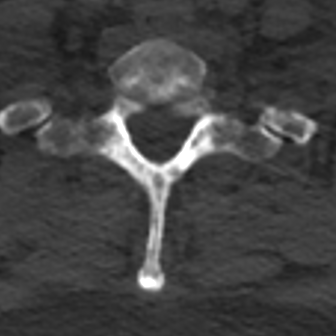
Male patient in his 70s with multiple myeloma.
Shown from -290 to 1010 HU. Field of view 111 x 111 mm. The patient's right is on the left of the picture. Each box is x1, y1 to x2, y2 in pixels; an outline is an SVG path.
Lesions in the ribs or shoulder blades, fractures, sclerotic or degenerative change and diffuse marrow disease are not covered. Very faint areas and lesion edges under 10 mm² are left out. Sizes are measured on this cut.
Axial CT of the spine, zoomed in, conventional reconstruction; unenhanced low-dose dual-energy scan.
Region: cervical and thoracic spine.
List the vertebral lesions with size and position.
No lytic lesion is recorded on this cut.